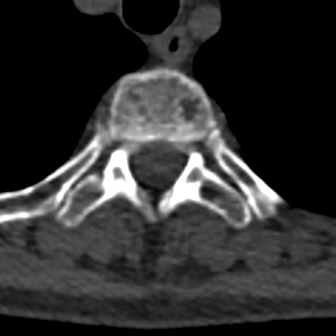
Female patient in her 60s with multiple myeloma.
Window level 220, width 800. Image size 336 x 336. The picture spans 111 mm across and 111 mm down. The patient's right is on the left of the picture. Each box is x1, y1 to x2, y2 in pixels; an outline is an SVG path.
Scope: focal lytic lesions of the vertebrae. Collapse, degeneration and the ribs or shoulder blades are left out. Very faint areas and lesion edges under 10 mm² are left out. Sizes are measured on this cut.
Transverse CT image centered on the spine, conventional reconstruction; low-dose, no contrast.
The slice lies in the thoracic spine.
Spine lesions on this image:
Focal lytic lesion, 7 by 6 mm, at x1=180 y1=99 x2=197 y2=120.
In all, one focal lytic lesion on this image.